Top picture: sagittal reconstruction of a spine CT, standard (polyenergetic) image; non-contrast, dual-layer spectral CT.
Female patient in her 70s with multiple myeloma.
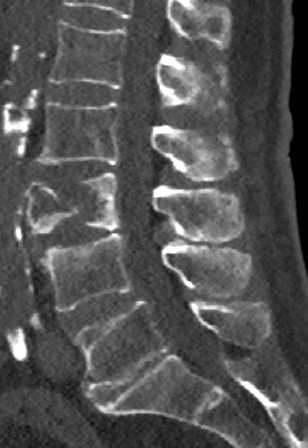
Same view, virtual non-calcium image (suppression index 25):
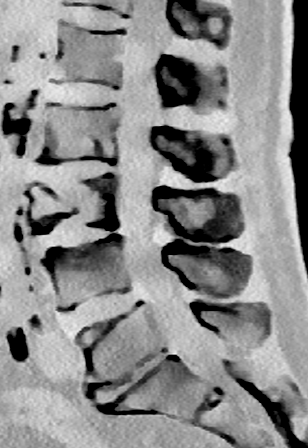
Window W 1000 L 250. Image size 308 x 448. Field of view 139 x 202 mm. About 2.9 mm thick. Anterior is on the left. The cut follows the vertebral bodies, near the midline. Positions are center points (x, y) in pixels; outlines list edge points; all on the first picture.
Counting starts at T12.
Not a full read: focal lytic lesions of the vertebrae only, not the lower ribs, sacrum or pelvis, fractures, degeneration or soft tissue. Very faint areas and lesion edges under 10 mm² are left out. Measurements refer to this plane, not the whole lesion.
Levels shown: T12 to L5.
Recorded lesions:
7 x 4 mm osteolytic lesion, at center (214, 25). 12 x 5 mm osteolytic lesion, at center (107, 141). Osteolytic lesion, 26 x 12 mm, in 2 parts (size of the first), outline (47, 182) (76, 182) (86, 186) (91, 193) (96, 195) (94, 202) (96, 208) (93, 217) (81, 217) (80, 207) (72, 201) (66, 200) (60, 189) (52, 189) (51, 185) and outline (34, 187) (37, 187) (44, 197) (52, 198) (54, 201) (61, 202) (63, 205) (67, 204) (67, 210) (38, 213) (37, 218) (35, 219) (32, 210) (34, 206) (40, 206) (40, 198) (37, 193) (32, 191). Osteolytic lesion, 12 x 9 mm, at center (195, 213).
Total: four osteolytic lesions. The largest measures 26 x 12 mm.